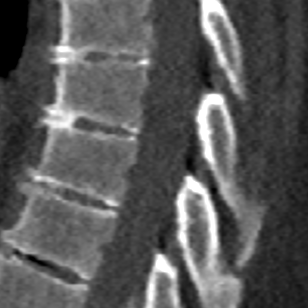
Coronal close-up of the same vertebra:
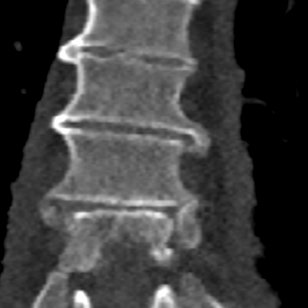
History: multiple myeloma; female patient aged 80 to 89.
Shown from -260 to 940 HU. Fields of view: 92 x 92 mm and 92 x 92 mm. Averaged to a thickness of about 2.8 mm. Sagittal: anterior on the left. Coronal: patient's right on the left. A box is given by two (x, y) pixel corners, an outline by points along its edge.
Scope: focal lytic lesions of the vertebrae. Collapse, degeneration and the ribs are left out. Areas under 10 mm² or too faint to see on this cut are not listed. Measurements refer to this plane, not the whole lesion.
Sagittal and coronal CT close-ups of one vertebra, conventional image; low-dose, no contrast.
Region: thoracic spine.
The pictures are centered on T7. Also in view: T6, T8, T9 and T10.
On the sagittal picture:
No focal lytic lesion is marked on this image.
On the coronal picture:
No lytic lesion was outlined on this cut.